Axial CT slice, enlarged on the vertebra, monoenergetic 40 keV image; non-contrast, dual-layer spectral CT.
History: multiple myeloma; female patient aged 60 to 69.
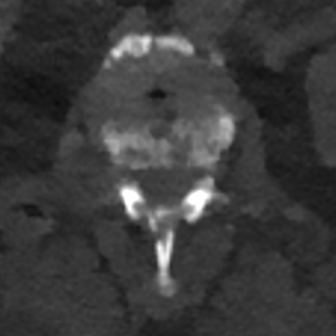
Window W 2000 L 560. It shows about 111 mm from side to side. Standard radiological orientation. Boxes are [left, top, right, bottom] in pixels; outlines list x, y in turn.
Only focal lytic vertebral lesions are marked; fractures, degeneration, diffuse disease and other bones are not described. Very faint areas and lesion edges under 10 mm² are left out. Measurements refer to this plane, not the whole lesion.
Region: lumbar spine.
Vertebra: [104, 113, 234, 286].
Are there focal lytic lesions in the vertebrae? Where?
Focal lytic lesion, 11 mm, at [170, 137, 192, 168].
Summary: one focal lytic lesion.